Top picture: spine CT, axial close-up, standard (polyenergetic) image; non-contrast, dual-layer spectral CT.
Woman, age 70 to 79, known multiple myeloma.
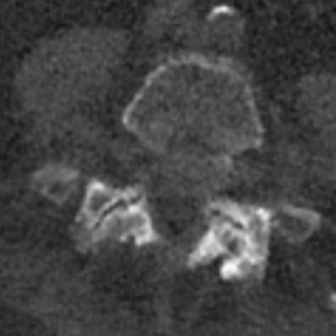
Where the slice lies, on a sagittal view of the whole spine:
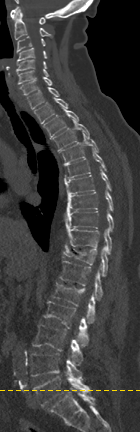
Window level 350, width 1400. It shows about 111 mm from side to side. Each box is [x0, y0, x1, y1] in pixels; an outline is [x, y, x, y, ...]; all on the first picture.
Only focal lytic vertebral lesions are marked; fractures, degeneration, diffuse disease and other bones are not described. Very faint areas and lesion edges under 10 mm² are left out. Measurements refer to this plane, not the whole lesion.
This is L5.
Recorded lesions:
Lytic lesion, 8 x 4 mm, at [181, 134, 206, 147].
Total: one lytic lesion.